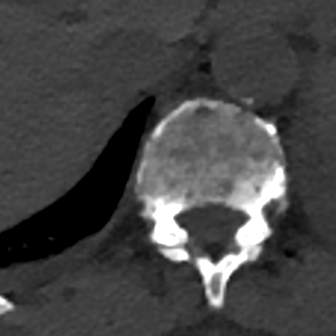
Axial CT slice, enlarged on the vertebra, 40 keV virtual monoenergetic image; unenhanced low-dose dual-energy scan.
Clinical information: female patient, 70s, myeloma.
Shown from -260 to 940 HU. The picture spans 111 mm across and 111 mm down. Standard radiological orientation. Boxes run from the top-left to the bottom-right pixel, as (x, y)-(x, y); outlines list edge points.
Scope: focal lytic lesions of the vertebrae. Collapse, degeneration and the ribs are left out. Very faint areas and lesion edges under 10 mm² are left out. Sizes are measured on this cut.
Region: thoracic spine.
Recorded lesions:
Osteolytic lesion, 7 by 4 mm, at (194, 107)-(213, 118).